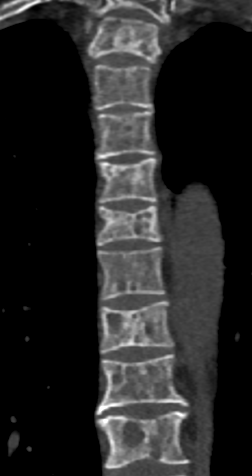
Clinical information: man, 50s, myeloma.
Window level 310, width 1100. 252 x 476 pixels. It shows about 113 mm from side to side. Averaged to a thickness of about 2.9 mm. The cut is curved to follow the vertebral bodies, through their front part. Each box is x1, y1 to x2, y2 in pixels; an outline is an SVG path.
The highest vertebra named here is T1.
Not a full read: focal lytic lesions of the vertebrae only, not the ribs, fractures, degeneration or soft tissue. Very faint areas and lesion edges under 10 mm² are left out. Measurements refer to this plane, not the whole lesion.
Coronal CT reformat of the spine, conventional reconstruction; unenhanced low-dose dual-energy scan.
Levels shown: T1 to T10.
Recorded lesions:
Lytic lesion, partly visible, at x1=136 y1=0 x2=159 y2=11.
Lytic lesion, 8 by 5 mm, seen as 2 separate areas, of which the first was measured, x1=105 y1=20 x2=120 y2=31 and x1=105 y1=38 x2=111 y2=47.
Lytic lesion, 10 by 5 mm, at x1=139 y1=32 x2=150 y2=54.
Lytic lesion, 8 by 5 mm, at x1=99 y1=71 x2=110 y2=85.
Lytic lesion, 11 by 5 mm, seen as 2 separate areas, of which the first was measured, x1=108 y1=139 x2=131 y2=149 and x1=110 y1=124 x2=130 y2=132.
Lytic lesion, 14 by 10 mm, at x1=110 y1=173 x2=132 y2=195.
Lytic lesion, 4 by 4 mm, at x1=134 y1=224 x2=142 y2=233.
Lytic lesion, 6 by 4 mm, at x1=117 y1=278 x2=125 y2=290.
Lytic lesion, 9 by 7 mm, at x1=106 y1=313 x2=120 y2=331.
Lytic lesion, 7 by 4 mm, at x1=145 y1=323 x2=153 y2=337.
Lytic lesion, 13 by 8 mm, seen as 4 separate areas, of which the first was measured, x1=121 y1=379 x2=148 y2=399, x1=155 y1=381 x2=168 y2=397, x1=112 y1=367 x2=122 y2=383 and x1=147 y1=366 x2=155 y2=374.
Lytic lesion, 5 by 3 mm, at x1=125 y1=367 x2=135 y2=374.
Lytic lesion, 12 by 10 mm, at x1=122 y1=422 x2=144 y2=446.
Lytic lesion, 9 by 7 mm, at x1=150 y1=439 x2=165 y2=458.